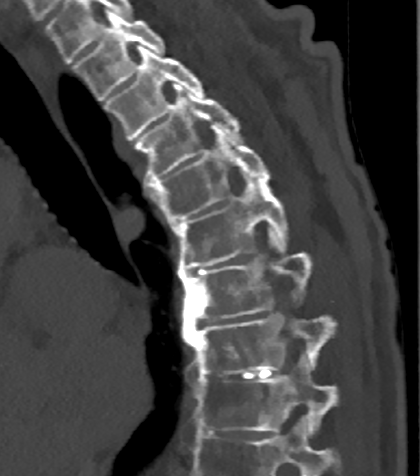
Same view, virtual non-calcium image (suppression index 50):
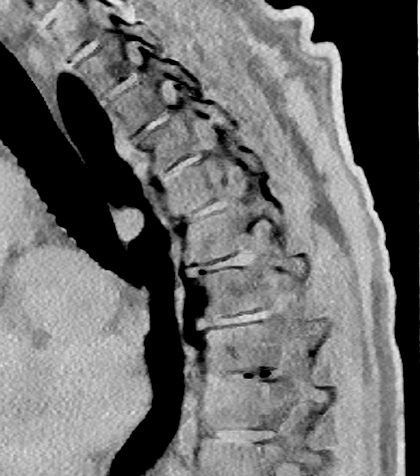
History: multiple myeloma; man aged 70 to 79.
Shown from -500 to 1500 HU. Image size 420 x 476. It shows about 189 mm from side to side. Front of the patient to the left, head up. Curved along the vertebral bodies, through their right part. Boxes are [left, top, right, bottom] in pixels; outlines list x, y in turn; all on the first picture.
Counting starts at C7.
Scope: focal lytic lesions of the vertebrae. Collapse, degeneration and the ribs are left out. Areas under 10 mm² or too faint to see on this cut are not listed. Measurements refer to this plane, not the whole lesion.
Top picture: sagittal reconstruction of a spine CT, monoenergetic 40 keV image; low-dose technique without contrast.
Vertebrae in view: C7 to T10.
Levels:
C7: [25, 0, 59, 20]; T1: [46, 0, 132, 63]; T2: [72, 10, 164, 100]; T3: [104, 47, 203, 140]; T4: [135, 85, 238, 185]; T5: [150, 128, 269, 224]; T6: [174, 177, 288, 275]; T7: [181, 230, 311, 327]; T8: [183, 316, 336, 381]; T9: [196, 356, 336, 433]; T10: [193, 417, 340, 475]
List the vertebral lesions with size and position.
Partly visible osteolytic lesion, at [34, 0, 48, 11]. Osteolytic lesion, 6 x 3 mm, at [54, 25, 62, 35]. Osteolytic lesion, 5 x 3 mm, at [96, 62, 103, 72]. Osteolytic lesion, 8 x 6 mm, at [176, 125, 188, 141]. Osteolytic lesion, 10 x 6 mm, at [207, 162, 221, 182]. Osteolytic lesion, 14 x 9 mm, outline [196, 222, 205, 222, 209, 227, 209, 230, 203, 234, 201, 248, 198, 251, 187, 241, 187, 231, 191, 225]. Osteolytic lesion, 7 x 5 mm, at [217, 351, 227, 365]. Osteolytic lesion, partly visible, seen as 3 separate areas, outline [205, 440, 213, 440, 218, 452, 222, 449, 222, 443, 233, 443, 235, 448, 242, 447, 241, 451, 247, 460, 246, 465, 251, 475, 203, 475, 198, 466, 200, 453, 204, 448, 202, 443], outline [209, 384, 229, 385, 240, 393, 240, 396, 244, 401, 238, 405, 230, 403, 221, 406, 216, 413, 216, 416, 213, 417, 209, 415, 209, 409, 204, 404, 206, 387] and [261, 385, 268, 401].
Total: eight osteolytic lesions.